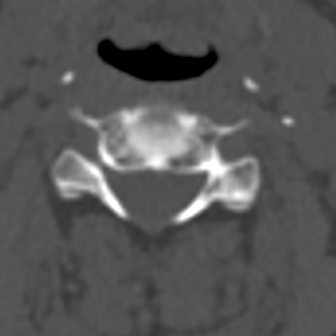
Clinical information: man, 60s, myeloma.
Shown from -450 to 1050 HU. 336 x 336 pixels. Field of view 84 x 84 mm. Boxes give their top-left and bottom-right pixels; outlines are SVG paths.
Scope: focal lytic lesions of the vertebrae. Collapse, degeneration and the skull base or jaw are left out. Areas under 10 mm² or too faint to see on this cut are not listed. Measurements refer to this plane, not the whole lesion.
Axial CT of the spine, zoomed in, conventional reconstruction; non-contrast, dual-layer spectral CT.
The slice lies in the cervical spine.
Recorded lesions:
7 x 3 mm osteolytic lesion, at x1=169 y1=152 x2=195 y2=165.
Summary: one osteolytic lesion.